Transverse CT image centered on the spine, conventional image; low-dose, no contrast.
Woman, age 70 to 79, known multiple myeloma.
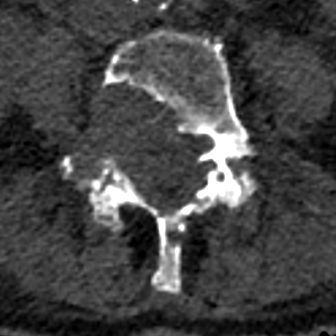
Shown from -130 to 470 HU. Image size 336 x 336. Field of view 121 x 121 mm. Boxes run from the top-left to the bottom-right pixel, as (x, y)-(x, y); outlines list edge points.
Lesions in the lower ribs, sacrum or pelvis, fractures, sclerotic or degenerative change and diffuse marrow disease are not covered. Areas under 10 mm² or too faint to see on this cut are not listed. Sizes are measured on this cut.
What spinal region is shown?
The slice lies in the lumbar spine.
Levels in the slice: L4 and L5.
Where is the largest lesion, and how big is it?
26 mm focal lytic lesion, outline (120, 82) (125, 82) (132, 89) (143, 90) (155, 101) (172, 107) (180, 121) (171, 130) (160, 132) (152, 119) (144, 119) (136, 111) (122, 105) (116, 94) (116, 86).
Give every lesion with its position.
26 mm focal lytic lesion, outline (120, 82) (125, 82) (132, 89) (143, 90) (155, 101) (172, 107) (180, 121) (171, 130) (160, 132) (152, 119) (144, 119) (136, 111) (122, 105) (116, 94) (116, 86).
5 mm focal lytic lesion, at (135, 45)-(145, 57).
6 mm focal lytic lesion, at (169, 41)-(185, 51).